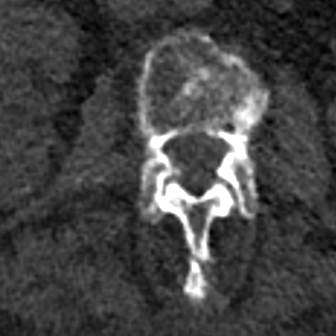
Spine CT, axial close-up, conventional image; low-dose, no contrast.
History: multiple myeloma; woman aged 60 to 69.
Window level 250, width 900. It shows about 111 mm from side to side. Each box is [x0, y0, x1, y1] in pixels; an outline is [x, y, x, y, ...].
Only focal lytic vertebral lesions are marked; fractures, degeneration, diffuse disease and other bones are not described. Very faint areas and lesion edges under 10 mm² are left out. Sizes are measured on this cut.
Region: lumbar spine.
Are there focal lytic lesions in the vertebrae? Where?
Focal lytic lesion, 22 by 11 mm, at [148, 60, 184, 125]; about 40 HU inside.
Focal lytic lesion, 14 by 4 mm, at [192, 42, 225, 70].